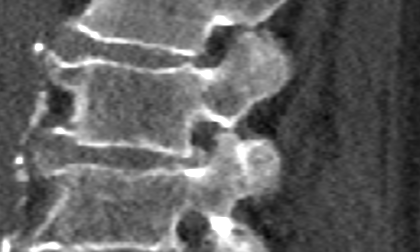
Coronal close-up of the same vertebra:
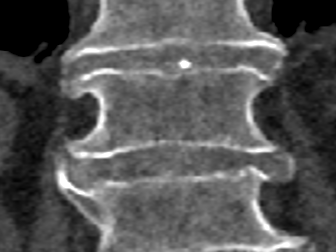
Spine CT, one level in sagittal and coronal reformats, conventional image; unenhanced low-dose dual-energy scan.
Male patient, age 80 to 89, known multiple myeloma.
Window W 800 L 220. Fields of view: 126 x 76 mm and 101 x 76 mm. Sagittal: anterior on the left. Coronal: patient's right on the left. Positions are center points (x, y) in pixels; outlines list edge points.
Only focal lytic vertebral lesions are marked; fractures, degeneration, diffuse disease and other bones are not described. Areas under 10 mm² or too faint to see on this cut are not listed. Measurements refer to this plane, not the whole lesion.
Region: thoracic and lumbar spine.
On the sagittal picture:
No lytic lesion was outlined on this cut.
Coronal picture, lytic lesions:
No focal lytic lesion is marked on this image.